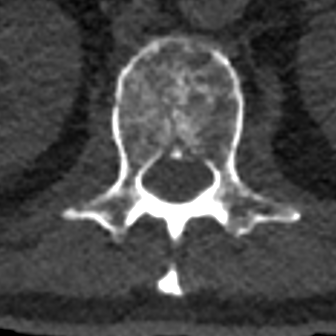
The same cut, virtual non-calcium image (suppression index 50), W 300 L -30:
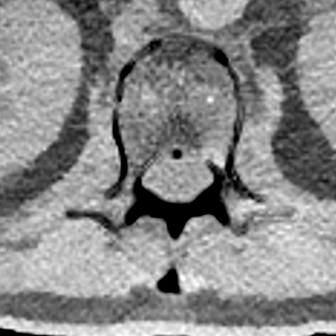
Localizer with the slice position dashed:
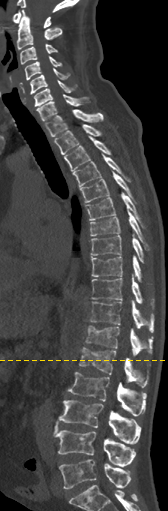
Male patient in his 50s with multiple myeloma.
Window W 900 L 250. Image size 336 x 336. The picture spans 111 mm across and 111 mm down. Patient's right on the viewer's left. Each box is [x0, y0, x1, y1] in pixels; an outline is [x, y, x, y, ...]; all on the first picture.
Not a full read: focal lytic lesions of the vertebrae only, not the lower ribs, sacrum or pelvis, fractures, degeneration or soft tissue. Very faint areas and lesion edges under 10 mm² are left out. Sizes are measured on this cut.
First image: axial CT of the spine, zoomed in, conventional reconstruction; low-dose, no contrast.
This is L1.
L1 lies at [64, 35, 299, 294].
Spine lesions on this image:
8 x 4 mm focal lytic lesion, at [124, 131, 138, 152]. 8 x 4 mm focal lytic lesion, at [153, 47, 175, 63]. Focal lytic lesion, 8 x 5 mm, at [189, 53, 210, 69]. Focal lytic lesion, 23 x 11 mm, at [199, 99, 236, 167].
Summary: four focal lytic lesions. Largest: 23 x 11 mm.